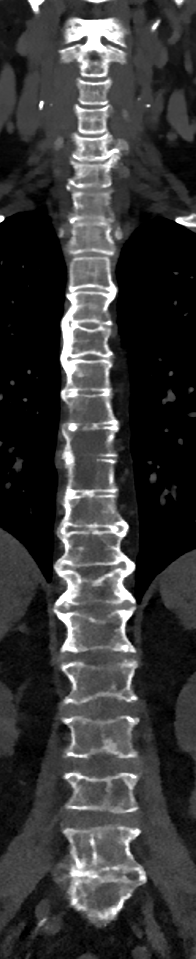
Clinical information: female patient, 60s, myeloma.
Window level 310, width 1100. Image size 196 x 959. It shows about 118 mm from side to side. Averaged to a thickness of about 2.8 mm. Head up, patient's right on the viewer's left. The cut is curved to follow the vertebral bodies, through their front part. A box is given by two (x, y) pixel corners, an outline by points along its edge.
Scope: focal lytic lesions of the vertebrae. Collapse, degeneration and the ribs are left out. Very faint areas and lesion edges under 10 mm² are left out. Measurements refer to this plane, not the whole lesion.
Coronal CT reformat of the spine, virtual monoenergetic reconstruction at 40 keV; unenhanced low-dose dual-energy scan.
Vertebrae in view: C1 to L5.
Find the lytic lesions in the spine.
0.7 x 0.6 cm lytic lesion, at (88, 51)-(99, 60). 0.7 x 0.3 cm lytic lesion, at (98, 171)-(103, 181). 2.0 x 1.2 cm lytic lesion, at (73, 332)-(104, 351). Lytic lesion, 2.4 x 1.5 cm, seen as 2 separate areas, of which the first was measured, outline (78, 430) (106, 430) (105, 433) (107, 438) (105, 440) (105, 451) (96, 454) (75, 454) (70, 443) (74, 432) and (73, 463)-(97, 488). Lytic lesion, 2.0 x 1.4 cm, at (72, 499)-(102, 521). Lytic lesion, 2.3 x 1.5 cm, at (73, 535)-(109, 560). 1.4 x 0.9 cm lytic lesion, seen as 2 separate areas, of which the first was measured, (112, 779)-(127, 801) and (89, 782)-(105, 802). Lytic lesion, 1.6 x 0.9 cm, at (75, 837)-(91, 859). 1.8 x 1.1 cm lytic lesion, at (98, 831)-(118, 858).
Summary: nine lytic lesions.